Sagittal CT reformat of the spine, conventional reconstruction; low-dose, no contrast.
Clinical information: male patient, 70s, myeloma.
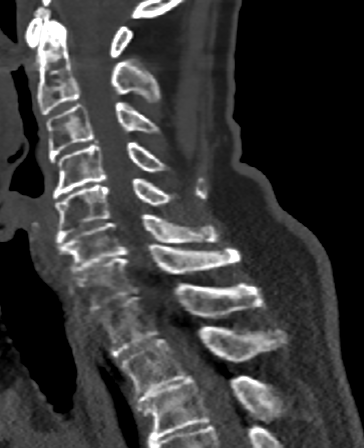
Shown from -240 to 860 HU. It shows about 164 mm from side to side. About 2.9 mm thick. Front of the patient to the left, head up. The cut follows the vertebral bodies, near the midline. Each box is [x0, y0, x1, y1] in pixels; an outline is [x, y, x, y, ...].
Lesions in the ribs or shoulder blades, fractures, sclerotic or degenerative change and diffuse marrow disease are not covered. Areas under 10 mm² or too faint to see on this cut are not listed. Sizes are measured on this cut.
Vertebrae in view: C1 to T4.
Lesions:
14 mm lytic lesion, at [44, 59, 65, 85].
8 mm lytic lesion, at [53, 132, 69, 146].
5 mm lytic lesion, at [75, 110, 84, 119].
16 mm lytic lesion, at [64, 197, 87, 229].
6 mm lytic lesion, at [94, 203, 102, 214].
12 mm lytic lesion, at [88, 284, 113, 299].
9 mm lytic lesion, at [112, 308, 123, 326].
6 mm lytic lesion, at [121, 330, 130, 342].
7 mm lytic lesion, at [140, 372, 155, 383].
5 mm lytic lesion, at [166, 367, 176, 375].
7 mm lytic lesion, at [162, 417, 172, 428].
5 mm lytic lesion, at [190, 396, 197, 406].
Partly shown lytic lesion, at [164, 440, 180, 447].